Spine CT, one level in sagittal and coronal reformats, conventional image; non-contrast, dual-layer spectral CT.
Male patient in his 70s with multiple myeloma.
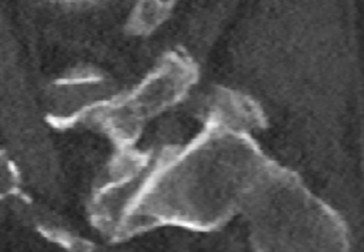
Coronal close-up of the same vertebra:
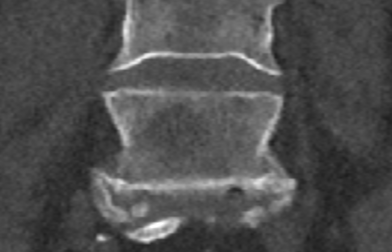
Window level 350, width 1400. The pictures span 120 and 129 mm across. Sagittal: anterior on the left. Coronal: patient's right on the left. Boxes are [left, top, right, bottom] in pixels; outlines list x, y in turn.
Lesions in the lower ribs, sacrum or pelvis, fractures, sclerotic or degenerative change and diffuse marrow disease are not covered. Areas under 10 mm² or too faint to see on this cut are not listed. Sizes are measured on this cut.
The pictures show the lumbar spine.
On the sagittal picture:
7 mm focal osteolytic lesion, at [92, 164, 109, 181].
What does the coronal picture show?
Focal osteolytic lesion, 6 mm, at [100, 155, 116, 172]. Focal osteolytic lesion, 24 mm, outline [175, 104, 189, 109, 199, 118, 200, 125, 208, 133, 201, 136, 203, 144, 197, 142, 191, 146, 191, 152, 160, 161, 159, 158, 165, 153, 164, 148, 148, 149, 146, 145, 140, 145, 136, 136, 156, 112].
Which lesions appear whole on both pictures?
The lesion at [92, 164, 109, 181] (sagittal) is the one at [100, 155, 116, 172] (coronal): 6 mm front to back, 5 mm side to side, 6 mm tall.